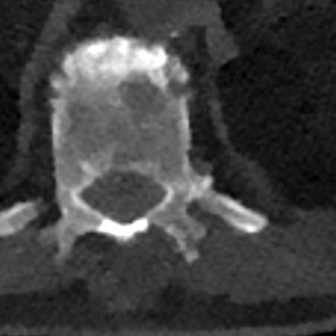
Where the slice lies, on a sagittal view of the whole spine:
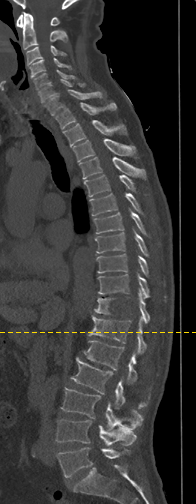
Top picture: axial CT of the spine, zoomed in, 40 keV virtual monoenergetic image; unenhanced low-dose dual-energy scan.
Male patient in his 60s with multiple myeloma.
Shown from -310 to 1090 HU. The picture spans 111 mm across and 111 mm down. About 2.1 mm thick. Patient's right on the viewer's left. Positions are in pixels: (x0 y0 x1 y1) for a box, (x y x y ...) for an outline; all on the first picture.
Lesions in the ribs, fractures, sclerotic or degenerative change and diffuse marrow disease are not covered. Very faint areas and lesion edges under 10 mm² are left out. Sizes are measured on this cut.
The slice passes through T12.
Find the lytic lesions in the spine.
Focal lytic lesion, 16 x 12 mm, seen as 2 separate areas, of which the first was measured, (122 79 164 122) and (169 81 188 95).